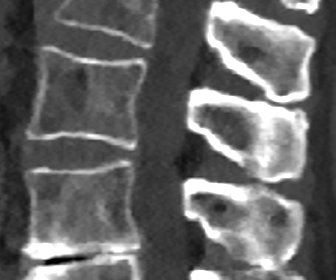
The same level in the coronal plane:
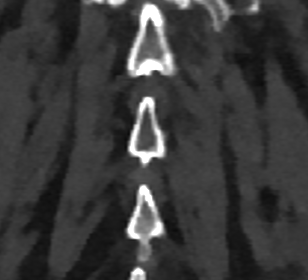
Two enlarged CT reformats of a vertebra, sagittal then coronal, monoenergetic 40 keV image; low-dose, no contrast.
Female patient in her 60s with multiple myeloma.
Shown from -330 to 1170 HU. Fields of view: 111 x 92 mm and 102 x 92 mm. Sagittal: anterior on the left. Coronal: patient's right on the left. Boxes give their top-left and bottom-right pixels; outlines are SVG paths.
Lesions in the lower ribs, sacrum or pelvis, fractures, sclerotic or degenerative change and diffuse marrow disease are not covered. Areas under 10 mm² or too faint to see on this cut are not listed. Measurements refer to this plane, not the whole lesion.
The pictures show the thoracic and lumbar spine.
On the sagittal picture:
- Partly shown focal lytic lesion, outline M106 0H117L121 4L120 9L126 13L124 18L117 19L110 12L103 13L102 8L107 4Z.
- 8 x 7 mm focal lytic lesion, outline M44 109L50 110L47 115L51 118L59 113L62 115L59 129L46 130L40 127V113Z.
- 17 x 11 mm focal lytic lesion, outline M50 69H61L64 72L82 69L86 73V88L78 91L85 99V106L79 111L73 109L67 100L63 92L64 87L57 81L49 80Z.
- 12 x 7 mm focal lytic lesion, outline M230 116H233L249 132L246 146L243 149L237 148L217 129L218 122Z.
- 23 x 7 mm focal lytic lesion, outline M121 168H124L122 179L127 182L122 197V209L127 225L119 237L114 232L115 226L110 221L111 211L106 205L113 197L117 186L116 178L108 172Z.
- Partly shown focal lytic lesion, at x1=99 y1=271 x2=113 y2=279.
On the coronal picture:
11 x 5 mm focal lytic lesion, outline M146 117L154 142L146 149H142L140 136Z.
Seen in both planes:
Sagittal x1=217 y1=116 x2=249 y2=149 matches coronal x1=140 y1=117 x2=154 y2=149; AP 11 mm, transverse 5 mm, craniocaudal 11 mm.